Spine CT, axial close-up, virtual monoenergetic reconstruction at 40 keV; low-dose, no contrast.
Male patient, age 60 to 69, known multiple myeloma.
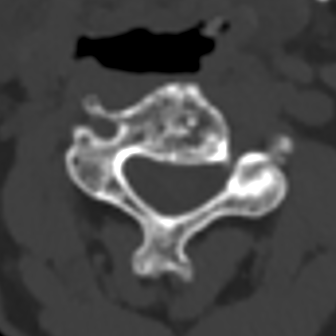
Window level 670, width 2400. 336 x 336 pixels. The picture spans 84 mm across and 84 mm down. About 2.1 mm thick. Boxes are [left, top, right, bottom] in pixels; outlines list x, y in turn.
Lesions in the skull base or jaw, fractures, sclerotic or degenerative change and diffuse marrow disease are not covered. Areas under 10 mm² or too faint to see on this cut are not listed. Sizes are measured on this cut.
Cervical spine.
The slice passes through C3.
Spine lesions on this image:
| Label | Size on this cut | Position |
|---|---|---|
| focal osteolytic lesion | 10 by 4 mm | outline [202, 110, 213, 119, 213, 123, 198, 132, 198, 143, 185, 144, 184, 139, 198, 124] |